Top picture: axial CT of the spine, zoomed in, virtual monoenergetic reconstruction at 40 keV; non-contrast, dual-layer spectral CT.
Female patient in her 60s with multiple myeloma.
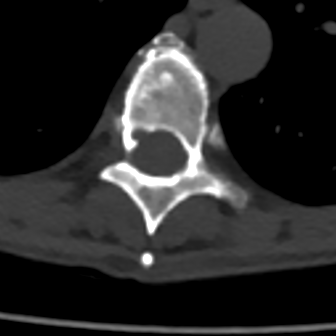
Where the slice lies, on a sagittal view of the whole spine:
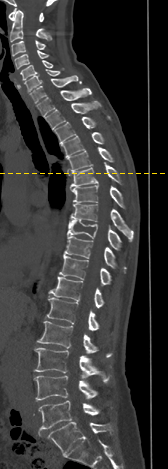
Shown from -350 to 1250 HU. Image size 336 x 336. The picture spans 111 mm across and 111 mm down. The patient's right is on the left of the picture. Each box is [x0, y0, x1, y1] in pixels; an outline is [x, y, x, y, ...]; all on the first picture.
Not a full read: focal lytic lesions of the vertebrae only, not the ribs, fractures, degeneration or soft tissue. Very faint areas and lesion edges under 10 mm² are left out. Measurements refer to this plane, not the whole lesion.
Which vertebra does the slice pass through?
This is T6.
T6 lies at [101, 36, 246, 231].
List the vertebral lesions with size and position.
No focal lytic lesion is marked on this image.